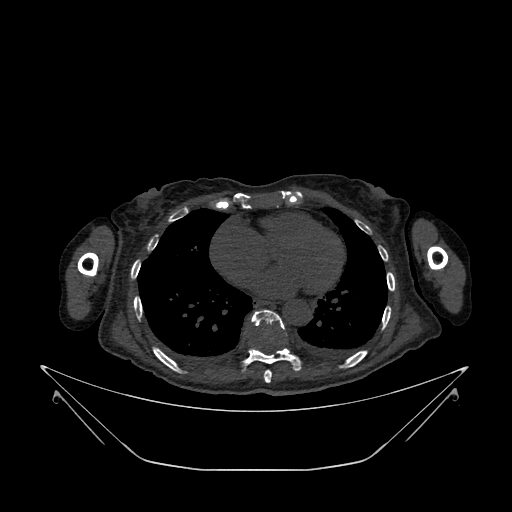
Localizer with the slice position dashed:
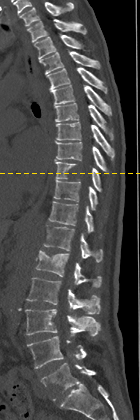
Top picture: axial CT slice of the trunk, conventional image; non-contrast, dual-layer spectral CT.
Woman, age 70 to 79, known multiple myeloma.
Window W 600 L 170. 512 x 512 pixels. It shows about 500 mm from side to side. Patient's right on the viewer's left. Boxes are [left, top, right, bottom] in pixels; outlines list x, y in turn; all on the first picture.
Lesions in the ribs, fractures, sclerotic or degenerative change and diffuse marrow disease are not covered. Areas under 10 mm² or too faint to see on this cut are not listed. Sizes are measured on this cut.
The slice cuts parts of T8 and T9.
Lesions:
Focal lytic lesion, 4.1 x 3.0 cm, seen as 2 separate areas, of which the first was measured, outline [261, 320, 264, 320, 267, 324, 271, 325, 273, 321, 278, 321, 279, 326, 283, 330, 283, 342, 286, 345, 285, 347, 279, 349, 278, 344, 273, 340, 272, 337, 264, 338, 261, 342, 259, 350, 252, 347, 253, 338, 251, 335, 251, 324, 254, 323, 255, 326, 258, 326] and [257, 312, 264, 317]. Focal lytic lesion, 0.5 x 0.4 cm, at [275, 354, 279, 357].
In all, two focal lytic lesions on this image. The largest measures 4.1 x 3.0 cm.